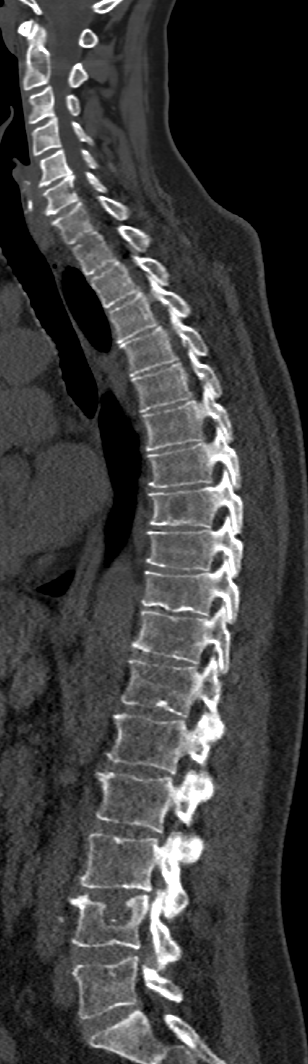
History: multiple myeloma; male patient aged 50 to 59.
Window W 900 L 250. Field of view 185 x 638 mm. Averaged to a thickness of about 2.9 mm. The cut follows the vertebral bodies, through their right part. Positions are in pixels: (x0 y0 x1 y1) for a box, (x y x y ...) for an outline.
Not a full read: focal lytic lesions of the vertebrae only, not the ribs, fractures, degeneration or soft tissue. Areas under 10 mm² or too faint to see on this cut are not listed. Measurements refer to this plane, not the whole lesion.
Sagittal CT reformat of the spine, conventional reconstruction; unenhanced low-dose dual-energy scan.
Vertebrae in view: C1 to L5.
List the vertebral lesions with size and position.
Focal lytic lesion, 0.8 x 0.5 cm, at (38 62 46 74). Focal lytic lesion, 1.3 x 1.0 cm, at (78 235 99 251). Focal lytic lesion, 1.4 x 1.0 cm, at (170 496 186 518). Focal lytic lesion, 0.5 x 0.3 cm, at (205 681 210 688). Focal lytic lesion, 1.3 x 0.6 cm, at (82 987 92 1007).
In all, five focal lytic lesions on this image.